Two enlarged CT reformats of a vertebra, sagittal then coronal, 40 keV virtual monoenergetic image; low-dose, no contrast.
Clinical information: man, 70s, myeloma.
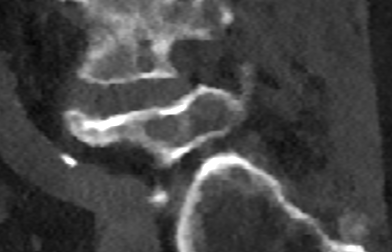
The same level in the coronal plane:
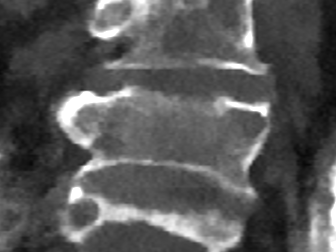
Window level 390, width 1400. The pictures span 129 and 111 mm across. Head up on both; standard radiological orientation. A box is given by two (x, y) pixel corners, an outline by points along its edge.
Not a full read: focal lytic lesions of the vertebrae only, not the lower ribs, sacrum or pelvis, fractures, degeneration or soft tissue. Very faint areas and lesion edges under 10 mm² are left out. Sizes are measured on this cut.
Lumbar spine.
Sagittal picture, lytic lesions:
- Focal osteolytic lesion, 11 x 7 mm, at (136, 40)-(156, 72).
- Focal osteolytic lesion, 11 x 7 mm, at (145, 116)-(177, 139).
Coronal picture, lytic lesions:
Focal osteolytic lesion, partly visible, outline (208, 0) (236, 0) (236, 29) (220, 27) (217, 30) (222, 39) (233, 46) (233, 51) (226, 59) (199, 51) (182, 52) (176, 57) (164, 53) (163, 35) (175, 11) (203, 9).
Focal osteolytic lesion, 10 x 7 mm, at (101, 122)-(121, 151).
Focal osteolytic lesion, 12 x 7 mm, at (232, 111)-(263, 135).
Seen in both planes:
The lesion at (145, 116)-(177, 139) (sagittal) is the one at (232, 111)-(263, 135) (coronal): 11 mm front to back, 10 mm side to side, 8 mm tall.